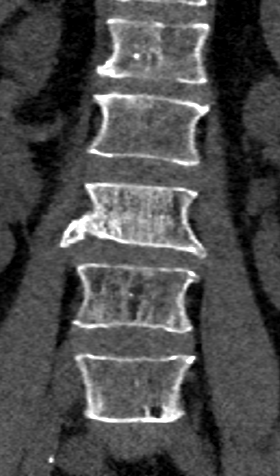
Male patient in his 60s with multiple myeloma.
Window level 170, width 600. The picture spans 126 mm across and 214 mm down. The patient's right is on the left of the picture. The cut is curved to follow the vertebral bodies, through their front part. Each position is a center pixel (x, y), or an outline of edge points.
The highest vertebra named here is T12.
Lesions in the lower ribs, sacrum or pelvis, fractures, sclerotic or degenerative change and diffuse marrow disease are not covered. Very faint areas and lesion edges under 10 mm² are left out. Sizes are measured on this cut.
Spine CT, coronal reformat, conventional reconstruction; low-dose technique without contrast.
Levels shown: T12 to L5.
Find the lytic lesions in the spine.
Osteolytic lesion, 13 mm, at center (178, 52). 12 mm osteolytic lesion, at center (173, 208); mean about 10 HU. Osteolytic lesion, 10 mm, in 2 parts (size of the first), center (133, 307) and center (136, 289).
Total: three osteolytic lesions.